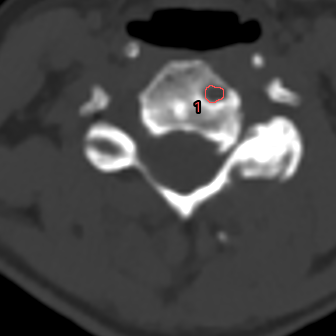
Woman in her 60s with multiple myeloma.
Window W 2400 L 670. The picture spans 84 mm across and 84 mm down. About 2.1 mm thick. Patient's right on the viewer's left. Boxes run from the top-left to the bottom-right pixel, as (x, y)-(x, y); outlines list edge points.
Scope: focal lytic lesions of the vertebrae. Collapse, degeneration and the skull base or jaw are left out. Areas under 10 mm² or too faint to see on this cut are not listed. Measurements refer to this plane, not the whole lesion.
Spine CT, axial close-up, virtual monoenergetic reconstruction at 40 keV; non-contrast, dual-layer spectral CT.
Cervical spine.
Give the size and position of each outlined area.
1. Focal lytic lesion, 4 by 4 mm, at (206, 86)-(222, 101).